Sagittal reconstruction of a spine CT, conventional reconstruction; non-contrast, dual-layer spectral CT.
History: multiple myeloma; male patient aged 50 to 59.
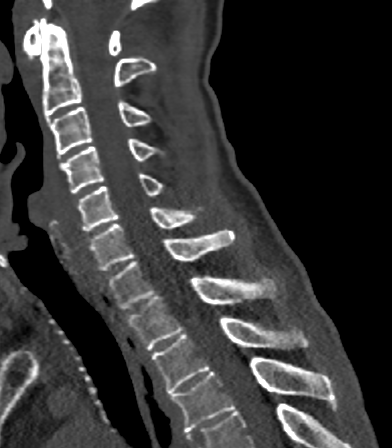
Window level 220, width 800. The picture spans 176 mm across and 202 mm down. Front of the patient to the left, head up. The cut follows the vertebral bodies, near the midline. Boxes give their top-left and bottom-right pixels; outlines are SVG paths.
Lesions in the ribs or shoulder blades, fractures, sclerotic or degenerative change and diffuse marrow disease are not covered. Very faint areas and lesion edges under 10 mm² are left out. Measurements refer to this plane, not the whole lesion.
The image shows C1 to T4.
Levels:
C1: x1=24 y1=20 x2=121 y2=55; C2: x1=41 y1=22 x2=155 y2=117; C3: x1=49 y1=102 x2=151 y2=156; C4: x1=61 y1=138 x2=156 y2=192; C5: x1=77 y1=174 x2=162 y2=230; C6: x1=89 y1=207 x2=195 y2=270; C7: x1=109 y1=230 x2=234 y2=308; T1: x1=128 y1=277 x2=274 y2=349; T2: x1=152 y1=316 x2=306 y2=393; T3: x1=172 y1=357 x2=333 y2=430; T4: x1=189 y1=404 x2=350 y2=447
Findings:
8 x 5 mm lytic lesion, at x1=49 y1=69 x2=60 y2=86.
Partly shown lytic lesion, at x1=191 y1=428 x2=206 y2=447.